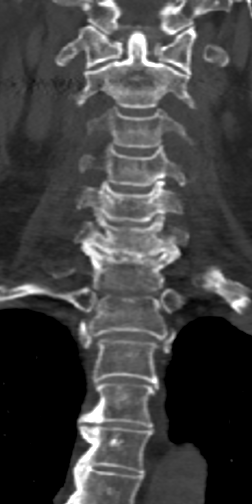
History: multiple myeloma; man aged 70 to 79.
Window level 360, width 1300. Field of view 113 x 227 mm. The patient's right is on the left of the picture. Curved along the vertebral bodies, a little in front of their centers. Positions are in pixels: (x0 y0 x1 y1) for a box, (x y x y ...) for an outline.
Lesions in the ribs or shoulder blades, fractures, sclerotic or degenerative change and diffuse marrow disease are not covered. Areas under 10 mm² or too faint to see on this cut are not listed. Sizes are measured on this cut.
Spine CT, coronal reformat, conventional reconstruction; low-dose, no contrast.
The image shows C1 to T5.
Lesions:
| Label | Size on this cut | Position |
|---|---|---|
| osteolytic lesion | 1.5 x 0.8 cm | (120 70 153 86) |
| osteolytic lesion | 0.6 x 0.3 cm | (111 161 118 173) |
| osteolytic lesion | 0.8 x 0.5 cm | seen as 2 separate areas, of which the first was measured, (122 201 137 216) and (115 204 124 213) |
| osteolytic lesion | 0.8 x 0.2 cm | (118 265 134 268) |
| osteolytic lesion | 0.8 x 0.6 cm | (140 300 154 312) |